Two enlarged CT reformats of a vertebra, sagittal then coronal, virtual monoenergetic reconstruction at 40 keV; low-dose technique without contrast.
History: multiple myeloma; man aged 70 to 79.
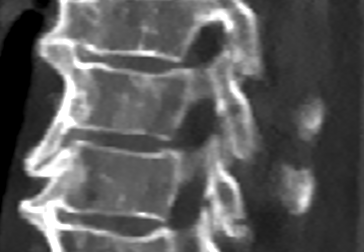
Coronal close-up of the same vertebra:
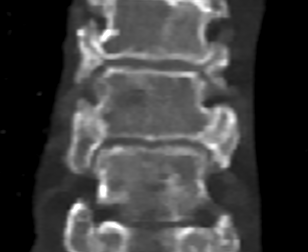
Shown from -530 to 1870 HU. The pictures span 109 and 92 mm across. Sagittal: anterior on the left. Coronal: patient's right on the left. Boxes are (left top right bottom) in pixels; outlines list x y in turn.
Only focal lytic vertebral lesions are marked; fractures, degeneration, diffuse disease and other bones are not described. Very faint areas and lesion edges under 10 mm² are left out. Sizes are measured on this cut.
Thoracic spine.
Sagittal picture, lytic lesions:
| Finding | Size | Location |
|---|---|---|
| lytic lesion | 6 x 5 mm | (161 95 180 110) |
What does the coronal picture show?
| Label | Size on this cut | Position |
|---|---|---|
| lytic lesion | 11 x 5 mm | (113 90 147 107) |
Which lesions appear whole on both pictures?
The lesion at (161 95 180 110) (sagittal) is the one at (113 90 147 107) (coronal): 6 mm front to back, 10 mm side to side, 5 mm tall.